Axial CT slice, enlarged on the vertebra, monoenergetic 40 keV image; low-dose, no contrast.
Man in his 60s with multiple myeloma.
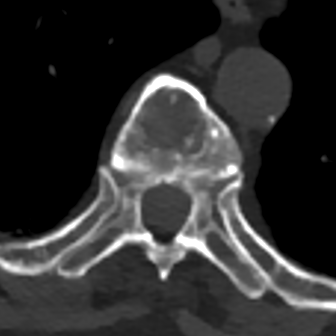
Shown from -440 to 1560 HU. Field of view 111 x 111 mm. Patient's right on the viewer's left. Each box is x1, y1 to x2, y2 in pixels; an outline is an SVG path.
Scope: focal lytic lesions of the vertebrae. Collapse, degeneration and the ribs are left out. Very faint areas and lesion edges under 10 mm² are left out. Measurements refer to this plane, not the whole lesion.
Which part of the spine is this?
Region: thoracic spine.
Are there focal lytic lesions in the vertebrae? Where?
- 9 x 5 mm focal osteolytic lesion, at x1=209 y1=234 x2=228 y2=256.